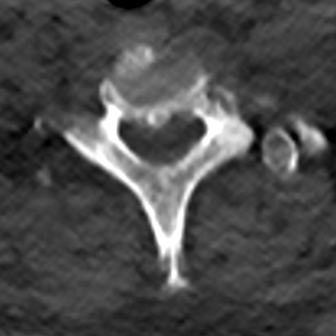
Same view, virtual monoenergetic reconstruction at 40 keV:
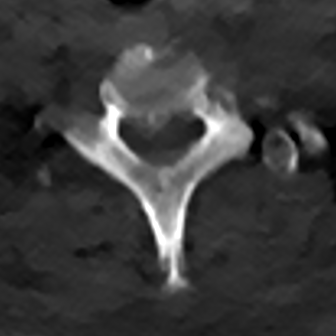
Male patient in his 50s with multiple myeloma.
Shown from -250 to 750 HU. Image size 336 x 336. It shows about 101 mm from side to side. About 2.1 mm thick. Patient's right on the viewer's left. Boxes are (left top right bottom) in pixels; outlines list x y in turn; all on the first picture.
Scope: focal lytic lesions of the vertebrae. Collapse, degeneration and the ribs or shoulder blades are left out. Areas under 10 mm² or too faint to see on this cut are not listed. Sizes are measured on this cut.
Top picture: axial CT slice, enlarged on the vertebra, conventional reconstruction; low-dose technique without contrast.
The slice lies in the cervical and thoracic spine.
Lesions:
No focal lytic lesion is marked on this image.